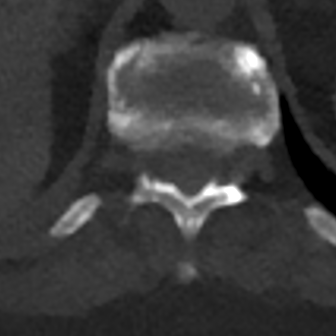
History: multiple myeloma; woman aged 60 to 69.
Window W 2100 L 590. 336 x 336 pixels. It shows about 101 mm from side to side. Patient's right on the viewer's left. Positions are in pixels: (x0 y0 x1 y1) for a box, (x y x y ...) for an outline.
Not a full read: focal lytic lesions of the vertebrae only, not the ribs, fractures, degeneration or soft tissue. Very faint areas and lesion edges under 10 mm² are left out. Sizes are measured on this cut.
Spine CT, axial close-up, monoenergetic 40 keV image; unenhanced low-dose dual-energy scan.
Region: thoracic spine.
Recorded lesions:
No focal lytic lesion is marked on this image.